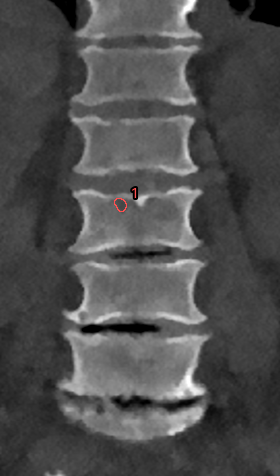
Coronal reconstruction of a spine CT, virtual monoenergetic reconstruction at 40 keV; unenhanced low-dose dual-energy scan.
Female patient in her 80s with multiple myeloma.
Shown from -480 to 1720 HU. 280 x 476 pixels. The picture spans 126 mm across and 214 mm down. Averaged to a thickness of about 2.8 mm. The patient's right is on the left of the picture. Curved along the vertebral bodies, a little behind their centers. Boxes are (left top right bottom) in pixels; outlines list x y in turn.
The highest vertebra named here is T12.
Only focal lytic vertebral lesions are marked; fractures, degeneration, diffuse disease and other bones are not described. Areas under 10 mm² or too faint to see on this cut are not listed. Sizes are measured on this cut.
Vertebrae in view: T12 to L5.
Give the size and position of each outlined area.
1. 6 x 4 mm focal osteolytic lesion, at (115 199 125 210).